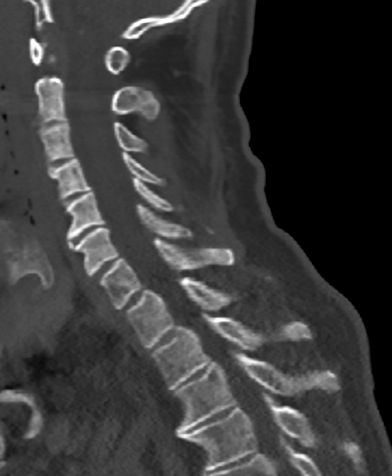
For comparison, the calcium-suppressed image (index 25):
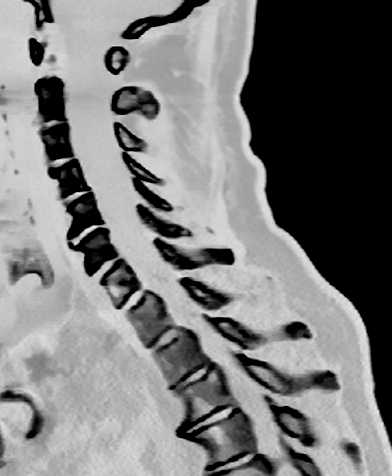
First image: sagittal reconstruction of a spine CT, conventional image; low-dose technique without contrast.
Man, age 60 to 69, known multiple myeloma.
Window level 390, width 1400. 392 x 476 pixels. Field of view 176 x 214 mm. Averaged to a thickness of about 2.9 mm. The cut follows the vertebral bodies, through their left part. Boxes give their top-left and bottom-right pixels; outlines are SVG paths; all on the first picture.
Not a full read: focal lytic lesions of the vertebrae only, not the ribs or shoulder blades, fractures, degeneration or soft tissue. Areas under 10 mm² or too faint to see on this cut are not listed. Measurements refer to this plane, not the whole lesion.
The image shows C1 to T5.
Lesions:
8 x 5 mm osteolytic lesion, at x1=109 y1=286 x2=126 y2=296. Osteolytic lesion, 7 x 4 mm, at x1=160 y1=355 x2=172 y2=368. 10 x 5 mm osteolytic lesion, at x1=193 y1=398 x2=211 y2=413. 10 x 6 mm osteolytic lesion, at x1=210 y1=427 x2=229 y2=445; mean about 140 HU. Osteolytic lesion, partly visible, at x1=247 y1=469 x2=263 y2=475.
In all, five osteolytic lesions on this image.